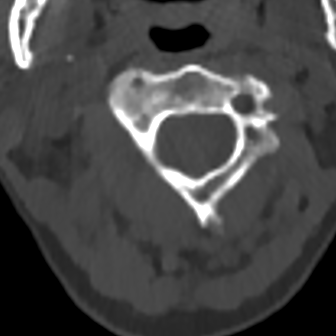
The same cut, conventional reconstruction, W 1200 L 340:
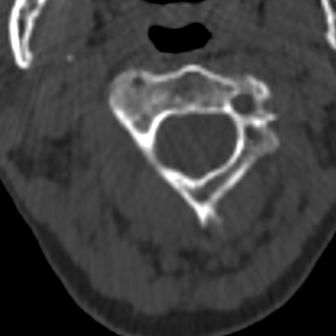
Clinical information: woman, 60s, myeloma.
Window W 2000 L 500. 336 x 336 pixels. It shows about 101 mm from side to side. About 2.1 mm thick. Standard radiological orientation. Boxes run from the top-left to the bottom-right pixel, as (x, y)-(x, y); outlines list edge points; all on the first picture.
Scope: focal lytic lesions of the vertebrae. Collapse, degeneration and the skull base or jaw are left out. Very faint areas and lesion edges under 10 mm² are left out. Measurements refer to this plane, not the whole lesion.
Top picture: axial CT of the spine, zoomed in, virtual monoenergetic reconstruction at 40 keV; low-dose, no contrast.
Level: C2.
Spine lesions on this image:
| Label | Size on this cut | Position |
|---|---|---|
| osteolytic lesion | 11 by 6 mm | outline (189, 72) (196, 72) (206, 82) (206, 86) (199, 90) (190, 90) (184, 95) (173, 93) (175, 83) |